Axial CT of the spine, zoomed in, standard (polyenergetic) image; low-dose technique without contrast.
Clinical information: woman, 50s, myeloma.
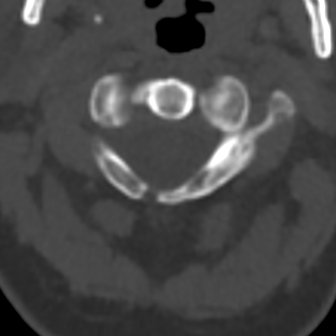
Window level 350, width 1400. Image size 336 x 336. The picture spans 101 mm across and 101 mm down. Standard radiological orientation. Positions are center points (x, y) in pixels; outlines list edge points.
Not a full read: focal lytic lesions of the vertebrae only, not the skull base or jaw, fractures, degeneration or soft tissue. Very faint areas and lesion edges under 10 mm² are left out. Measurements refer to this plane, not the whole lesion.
Levels in the slice: C1 and C2.
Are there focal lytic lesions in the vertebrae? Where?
No focal lytic lesion is marked on this image.